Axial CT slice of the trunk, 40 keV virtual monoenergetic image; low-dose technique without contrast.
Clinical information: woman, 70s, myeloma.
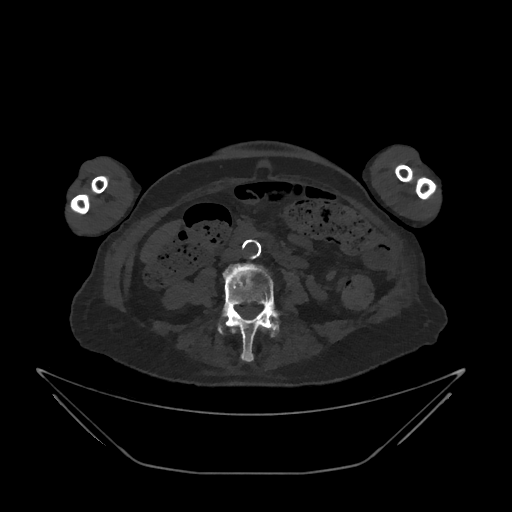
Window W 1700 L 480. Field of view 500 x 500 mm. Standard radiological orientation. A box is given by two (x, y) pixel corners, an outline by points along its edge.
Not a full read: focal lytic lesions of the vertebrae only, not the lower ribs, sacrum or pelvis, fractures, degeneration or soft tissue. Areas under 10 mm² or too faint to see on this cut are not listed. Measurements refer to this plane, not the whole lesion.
The slice lies in the lumbar spine.
Spine lesions on this image:
[{"label": "focal osteolytic lesion", "size": "1.4 x 1.2 cm", "location": "(252, 272)-(265, 284)"}]